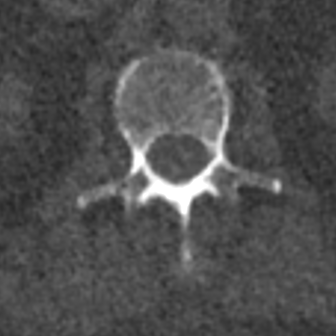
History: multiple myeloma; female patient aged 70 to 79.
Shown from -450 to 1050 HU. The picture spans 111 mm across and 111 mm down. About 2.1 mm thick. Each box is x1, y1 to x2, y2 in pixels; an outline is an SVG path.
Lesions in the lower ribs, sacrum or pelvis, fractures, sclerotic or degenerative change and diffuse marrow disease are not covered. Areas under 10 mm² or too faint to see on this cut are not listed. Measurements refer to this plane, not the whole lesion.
Axial CT of the spine, zoomed in, conventional image; low-dose technique without contrast.
Lumbar spine.
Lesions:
No lytic lesion was outlined on this cut.